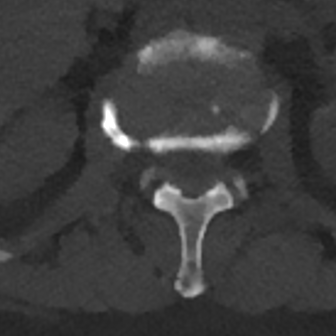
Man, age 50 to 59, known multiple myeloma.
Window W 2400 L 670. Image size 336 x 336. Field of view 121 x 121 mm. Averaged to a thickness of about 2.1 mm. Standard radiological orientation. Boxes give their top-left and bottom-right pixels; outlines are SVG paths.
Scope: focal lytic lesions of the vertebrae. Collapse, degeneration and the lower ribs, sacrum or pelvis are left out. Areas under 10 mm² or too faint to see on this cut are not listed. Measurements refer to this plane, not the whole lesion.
Axial CT of the spine, zoomed in, virtual monoenergetic reconstruction at 40 keV; low-dose, no contrast.
Region: lumbar spine.
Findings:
No lytic lesion was outlined on this cut.